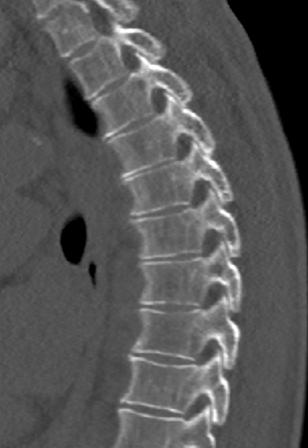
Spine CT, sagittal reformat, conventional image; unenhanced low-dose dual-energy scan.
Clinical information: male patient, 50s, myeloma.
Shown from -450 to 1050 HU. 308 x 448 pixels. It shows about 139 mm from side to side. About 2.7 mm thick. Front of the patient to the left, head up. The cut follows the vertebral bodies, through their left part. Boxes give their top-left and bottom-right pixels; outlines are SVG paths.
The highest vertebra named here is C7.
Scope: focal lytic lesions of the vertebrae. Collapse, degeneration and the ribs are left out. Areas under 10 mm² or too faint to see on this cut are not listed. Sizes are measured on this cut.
Vertebrae in view: C7 to T10.
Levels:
C7: x1=33 y1=0 x2=66 y2=18
T1: x1=45 y1=0 x2=138 y2=56
T2: x1=70 y1=21 x2=164 y2=98
T3: x1=92 y1=55 x2=192 y2=136
T4: x1=109 y1=94 x2=215 y2=177
T5: x1=124 y1=141 x2=233 y2=214
T6: x1=131 y1=190 x2=241 y2=257
T7: x1=140 y1=242 x2=241 y2=310
T8: x1=133 y1=297 x2=241 y2=368
T9: x1=120 y1=353 x2=229 y2=424
T10: x1=112 y1=407 x2=215 y2=447
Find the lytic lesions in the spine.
1.2 x 0.5 cm focal osteolytic lesion, at x1=65 y1=5 x2=87 y2=22. 1.0 x 0.5 cm focal osteolytic lesion, at x1=82 y1=63 x2=94 y2=83. 0.7 x 0.5 cm focal osteolytic lesion, at x1=133 y1=141 x2=144 y2=154. 1.2 x 1.0 cm focal osteolytic lesion, at x1=153 y1=275 x2=176 y2=297; mean about 80 HU.
Summary: four focal osteolytic lesions.